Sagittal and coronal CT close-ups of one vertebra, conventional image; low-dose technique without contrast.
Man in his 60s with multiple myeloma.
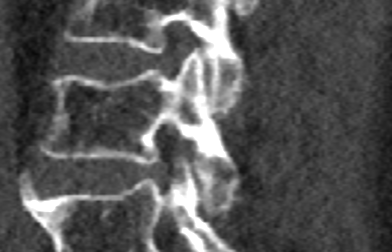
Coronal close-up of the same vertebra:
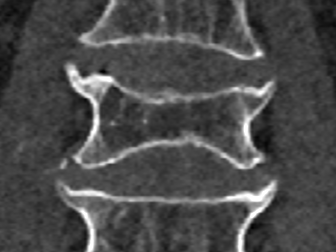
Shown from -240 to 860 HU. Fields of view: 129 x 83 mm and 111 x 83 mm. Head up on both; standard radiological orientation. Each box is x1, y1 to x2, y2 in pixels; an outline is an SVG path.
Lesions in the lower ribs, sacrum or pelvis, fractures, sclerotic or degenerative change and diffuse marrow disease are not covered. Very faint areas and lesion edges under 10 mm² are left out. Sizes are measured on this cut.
Lumbar spine.
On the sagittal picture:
Partly shown focal osteolytic lesion, outline M128 0H180V2L176 8L166 12L160 11L154 4L143 6L141 8L143 35L138 37L124 33L126 29L123 26L112 28L111 25L112 5L125 4Z. Focal osteolytic lesion, 3.4 x 2.1 cm, outline M145 83L158 96L142 94L139 97L145 105L137 111L146 122L139 128L128 129L127 145L107 147L98 142L86 145L83 140L73 145L67 142L70 113L64 104L74 85L110 92L104 101L90 109L95 117L103 116L102 110L121 101V92L130 86L136 91Z. Focal osteolytic lesion, partly shown, outline M130 199L137 204L127 209L133 218L129 220L128 234L140 238L143 251H73L64 234L65 223L80 201H99L102 205L99 217L104 220L114 205H130Z.
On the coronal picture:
Partly shown focal osteolytic lesion, outline M209 0H231L234 6L231 20L222 37L218 39L215 38V19L218 15V8L210 4Z. Focal osteolytic lesion, 2.9 x 2.0 cm, in 2 parts (size of the first), outline M112 87L122 94L119 101L121 110L131 101L139 104L137 109L142 113V125L149 122L156 109L180 104L184 112V127L176 136L154 135L133 146L113 150L102 129L112 127L116 122L112 119L105 121L99 115L102 98Z and outline M222 98L228 99V111L237 121L232 135L240 156L224 151L212 140L192 129L197 119L192 115L194 105L207 101L219 103Z. Focal osteolytic lesion, partly shown, in 4 parts, outline M221 204H226L229 207V213L234 217L231 225L234 230V246L230 251H206L209 244L206 236L210 232L209 223L203 212L208 207Z, outline M134 205L139 206L143 213L140 219V230L134 241V251H116L108 241V236L99 233L109 222L116 226L129 212V208Z, outline M173 205L178 207V216L174 225L170 229L172 235L169 248L174 251L177 247L183 246L184 249L180 251H158V212L163 207Z and x1=232 y1=204 x2=246 y2=222.